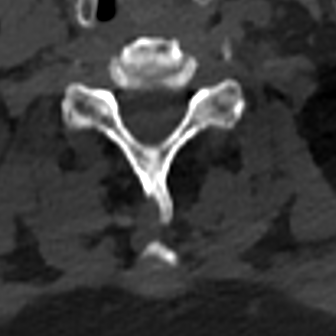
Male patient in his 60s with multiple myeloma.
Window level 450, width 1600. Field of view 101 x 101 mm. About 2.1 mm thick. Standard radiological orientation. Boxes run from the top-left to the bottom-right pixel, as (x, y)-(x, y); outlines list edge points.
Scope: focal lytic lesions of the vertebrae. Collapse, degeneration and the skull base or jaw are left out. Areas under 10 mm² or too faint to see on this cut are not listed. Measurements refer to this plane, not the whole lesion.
Transverse CT image centered on the spine, 40 keV virtual monoenergetic image; low-dose, no contrast.
Cervical spine.
Findings:
No lytic lesion was outlined on this cut.